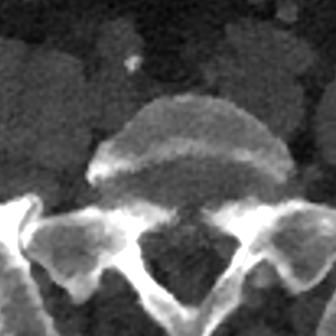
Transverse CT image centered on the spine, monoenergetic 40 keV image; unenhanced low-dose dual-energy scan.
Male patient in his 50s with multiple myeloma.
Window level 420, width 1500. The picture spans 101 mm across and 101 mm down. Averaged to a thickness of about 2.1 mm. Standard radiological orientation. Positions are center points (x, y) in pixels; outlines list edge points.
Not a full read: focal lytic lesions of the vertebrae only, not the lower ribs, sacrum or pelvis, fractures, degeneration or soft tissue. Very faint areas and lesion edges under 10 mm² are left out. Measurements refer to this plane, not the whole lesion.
Lumbar spine.
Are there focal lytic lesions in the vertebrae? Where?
No lytic lesion was outlined on this cut.